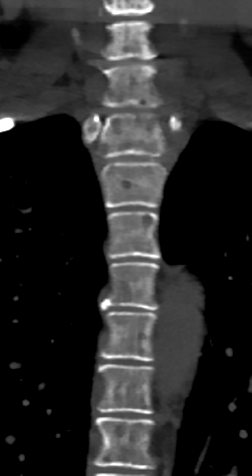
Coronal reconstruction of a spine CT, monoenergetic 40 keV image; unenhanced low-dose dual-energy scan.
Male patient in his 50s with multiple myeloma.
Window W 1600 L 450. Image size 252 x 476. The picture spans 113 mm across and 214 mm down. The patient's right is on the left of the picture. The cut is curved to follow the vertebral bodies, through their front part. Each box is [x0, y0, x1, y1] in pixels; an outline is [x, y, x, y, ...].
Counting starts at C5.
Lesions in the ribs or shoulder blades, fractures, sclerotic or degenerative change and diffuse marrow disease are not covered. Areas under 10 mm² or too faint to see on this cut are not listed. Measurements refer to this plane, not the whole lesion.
The image shows C5 to T7.
Recorded lesions:
[{"label": "focal osteolytic lesion", "size": "6 by 5 mm", "location": "[112, 89, 124, 101]"},
{"label": "focal osteolytic lesion", "size": "4 by 3 mm", "location": "[129, 76, 136, 85]"},
{"label": "focal osteolytic lesion", "size": "5 by 4 mm", "location": "[121, 180, 130, 188]"},
{"label": "focal osteolytic lesion", "size": "6 by 5 mm", "location": "[142, 215, 152, 228]"},
{"label": "focal osteolytic lesion", "size": "12 by 7 mm", "location": "[119, 280, 140, 301]"},
{"label": "focal osteolytic lesion", "size": "6 by 4 mm", "location": "[114, 425, 123, 436]"}]